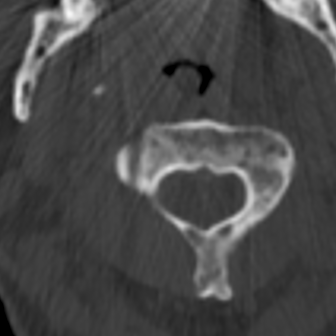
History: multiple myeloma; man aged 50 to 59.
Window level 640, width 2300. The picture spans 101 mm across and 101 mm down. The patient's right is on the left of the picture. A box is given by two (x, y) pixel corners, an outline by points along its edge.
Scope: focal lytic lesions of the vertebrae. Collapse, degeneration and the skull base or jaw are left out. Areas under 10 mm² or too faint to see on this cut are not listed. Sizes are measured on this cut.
Transverse CT image centered on the spine, standard (polyenergetic) image; unenhanced low-dose dual-energy scan.
The slice cuts parts of C1 and C2.
Vertebra: (136, 119)-(294, 299).
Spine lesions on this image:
15 mm osteolytic lesion, seen as 2 separate areas, of which the first was measured, outline (213, 130) (229, 138) (233, 138) (239, 132) (257, 132) (259, 136) (218, 144) (209, 135) and (171, 132)-(197, 143).
In all, one osteolytic lesion on this image.